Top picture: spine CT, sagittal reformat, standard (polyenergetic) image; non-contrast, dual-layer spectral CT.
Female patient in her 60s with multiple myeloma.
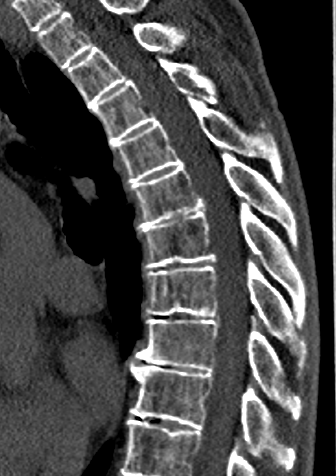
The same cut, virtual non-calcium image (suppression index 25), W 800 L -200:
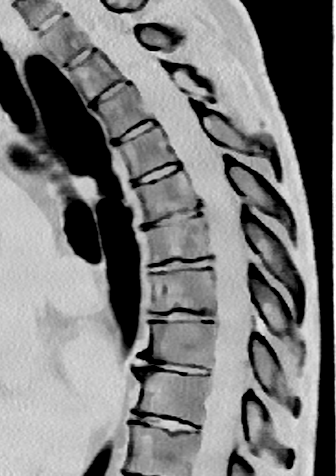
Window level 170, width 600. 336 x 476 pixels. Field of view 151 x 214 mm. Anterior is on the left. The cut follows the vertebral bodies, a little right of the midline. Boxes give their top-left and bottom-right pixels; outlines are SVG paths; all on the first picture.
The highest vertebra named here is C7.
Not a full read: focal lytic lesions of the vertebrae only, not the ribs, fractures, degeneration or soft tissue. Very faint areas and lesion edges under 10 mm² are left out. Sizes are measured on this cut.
Levels shown: C7 to T10.
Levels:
C7: x1=12 y1=0 x2=60 y2=31
T1: x1=38 y1=0 x2=148 y2=67
T2: x1=67 y1=23 x2=180 y2=107
T3: x1=92 y1=59 x2=216 y2=142
T4: x1=115 y1=95 x2=282 y2=183
T5: x1=133 y1=154 x2=296 y2=241
T6: x1=144 y1=204 x2=303 y2=324
T7: x1=149 y1=262 x2=305 y2=355
T8: x1=137 y1=320 x2=300 y2=418
T9: x1=131 y1=366 x2=294 y2=469
T10: x1=120 y1=420 x2=255 y2=475
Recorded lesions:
4 x 4 mm lytic lesion, at x1=82 y1=67 x2=90 y2=75. Lytic lesion, 7 x 4 mm, at x1=98 y1=58 x2=108 y2=70. 16 x 6 mm lytic lesion, at x1=175 y1=73 x2=206 y2=93; about 30 HU inside. Lytic lesion, 12 x 4 mm, at x1=127 y1=145 x2=139 y2=169. Lytic lesion, 6 x 4 mm, at x1=165 y1=202 x2=175 y2=210. Lytic lesion, 6 x 3 mm, at x1=179 y1=173 x2=185 y2=186. 13 x 7 mm lytic lesion, at x1=166 y1=227 x2=184 y2=254; about -10 HU inside. Lytic lesion, 6 x 5 mm, at x1=168 y1=281 x2=180 y2=292. 13 x 5 mm lytic lesion, at x1=141 y1=434 x2=152 y2=462; about -10 HU inside.
In all, nine lytic lesions on this image. Largest: 16 x 6 mm.